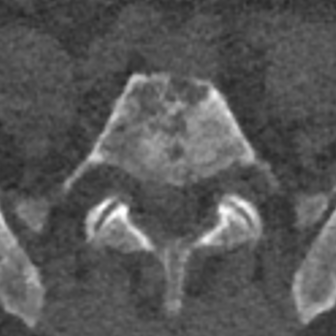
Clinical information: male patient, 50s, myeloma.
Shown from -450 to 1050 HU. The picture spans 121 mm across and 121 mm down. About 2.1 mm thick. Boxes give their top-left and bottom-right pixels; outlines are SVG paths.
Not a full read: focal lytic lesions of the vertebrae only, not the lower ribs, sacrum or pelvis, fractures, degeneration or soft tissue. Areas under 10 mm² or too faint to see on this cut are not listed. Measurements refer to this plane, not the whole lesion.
Axial CT of the spine, zoomed in, conventional image; low-dose technique without contrast.
Lumbar spine.
This is L5.
L5 lies at x1=65 y1=72 x2=272 y2=309.
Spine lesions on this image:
[{"label": "lytic lesion", "size": "1.3 x 0.9 cm", "location": "in 3 parts (size of the first), outline M145 85L153 87L155 92L150 102L160 108L155 114H150L140 120L138 119L140 102L138 96L132 93L136 88Z, outline M175 77L183 78L196 88H203L204 95L196 103H190L187 100L186 92H179L176 89L173 83Z and x1=170 y1=115 x2=183 y2=133", "density": "mean about 60 HU"},
{"label": "lytic lesion", "size": "0.6 x 0.5 cm", "location": "x1=169 y1=145 x2=183 y2=159"}]